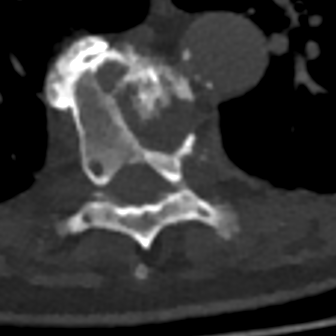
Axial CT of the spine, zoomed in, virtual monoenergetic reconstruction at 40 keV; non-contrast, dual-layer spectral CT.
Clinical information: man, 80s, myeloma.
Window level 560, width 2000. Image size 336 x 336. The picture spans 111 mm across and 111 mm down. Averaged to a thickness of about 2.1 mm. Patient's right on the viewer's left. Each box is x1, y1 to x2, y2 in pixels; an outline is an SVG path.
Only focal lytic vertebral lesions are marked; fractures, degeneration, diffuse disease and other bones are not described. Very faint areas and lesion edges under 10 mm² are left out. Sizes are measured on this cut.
Region: thoracic spine.
Level: T9.
Vertebra: x1=50 y1=36 x2=235 y2=247.
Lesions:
27 by 19 mm focal lytic lesion, seen as 2 separate areas, of which the first was measured, outline M128 84L137 87L132 103L142 121L157 113L160 107H166L172 96L181 101L191 128L171 152L145 147L124 120L116 96Z and x1=95 y1=63 x2=126 y2=91.
Total: one focal lytic lesion.